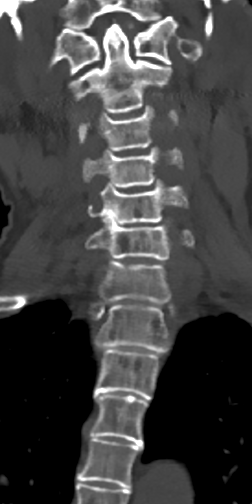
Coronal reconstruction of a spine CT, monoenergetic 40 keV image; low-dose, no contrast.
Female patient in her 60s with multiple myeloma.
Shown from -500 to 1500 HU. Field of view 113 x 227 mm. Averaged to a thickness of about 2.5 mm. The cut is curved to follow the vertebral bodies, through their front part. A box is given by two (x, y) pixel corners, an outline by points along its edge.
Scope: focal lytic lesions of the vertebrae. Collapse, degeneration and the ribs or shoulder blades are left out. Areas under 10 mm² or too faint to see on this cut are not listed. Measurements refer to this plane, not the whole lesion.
Levels shown: C1 to T5.
Vertebrae:
C1: (52, 17)-(202, 74)
C2: (69, 24)-(170, 112)
C3: (79, 107)-(177, 150)
C4: (83, 148)-(181, 187)
C5: (87, 181)-(187, 222)
C6: (85, 218)-(194, 259)
C7: (99, 262)-(170, 302)
T1: (96, 305)-(170, 352)
T2: (96, 350)-(158, 398)
T3: (90, 395)-(146, 442)
T4: (77, 439)-(138, 488)
T5: (77, 485)-(130, 503)
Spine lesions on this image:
Focal osteolytic lesion, 10 x 7 mm, at (107, 74)-(128, 89).
Focal osteolytic lesion, 5 x 3 mm, at (134, 208)-(142, 216).
Focal osteolytic lesion, 9 x 6 mm, at (116, 235)-(129, 252).
Focal osteolytic lesion, 5 x 3 mm, at (109, 328)-(115, 338).
Focal osteolytic lesion, 12 x 5 mm, at (152, 318)-(163, 343).
Focal osteolytic lesion, 5 x 4 mm, seen as 2 separate areas, of which the first was measured, (118, 357)-(128, 367) and (134, 358)-(141, 369).